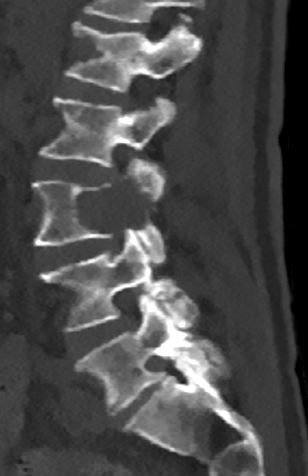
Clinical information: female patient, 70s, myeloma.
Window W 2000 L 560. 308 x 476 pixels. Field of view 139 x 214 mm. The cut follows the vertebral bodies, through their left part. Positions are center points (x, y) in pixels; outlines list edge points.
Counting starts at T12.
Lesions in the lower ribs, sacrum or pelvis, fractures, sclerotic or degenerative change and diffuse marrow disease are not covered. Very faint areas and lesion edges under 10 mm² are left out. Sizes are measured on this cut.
Sagittal reconstruction of a spine CT, virtual monoenergetic reconstruction at 40 keV; low-dose technique without contrast.
The image shows T12 to L5.
Spine lesions on this image:
[{"label": "lytic lesion", "size": "7 x 4 mm", "location": "center (86, 42)"},
{"label": "lytic lesion", "size": "11 x 6 mm", "location": "center (84, 201)"},
{"label": "lytic lesion", "size": "7 x 4 mm", "location": "center (120, 361)"}]